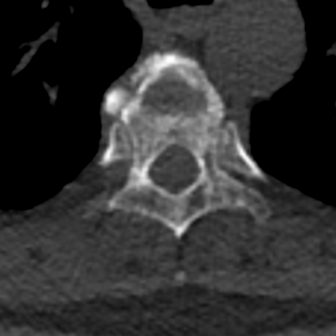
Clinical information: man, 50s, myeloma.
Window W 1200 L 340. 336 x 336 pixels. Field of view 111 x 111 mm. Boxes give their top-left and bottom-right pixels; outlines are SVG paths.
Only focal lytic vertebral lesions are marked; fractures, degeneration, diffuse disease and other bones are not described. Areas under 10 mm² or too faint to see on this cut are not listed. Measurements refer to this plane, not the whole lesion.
Axial CT of the spine, zoomed in, conventional reconstruction; low-dose technique without contrast.
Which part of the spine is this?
Thoracic spine.
Vertebra: x1=104 y1=94 x2=269 y2=237.
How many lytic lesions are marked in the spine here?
One osteolytic lesion.
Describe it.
6 by 4 mm osteolytic lesion, at x1=190 y1=189 x2=202 y2=205.